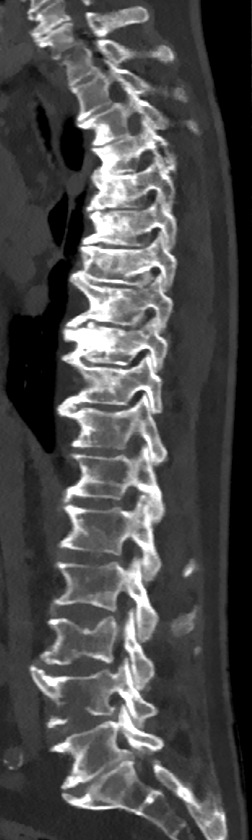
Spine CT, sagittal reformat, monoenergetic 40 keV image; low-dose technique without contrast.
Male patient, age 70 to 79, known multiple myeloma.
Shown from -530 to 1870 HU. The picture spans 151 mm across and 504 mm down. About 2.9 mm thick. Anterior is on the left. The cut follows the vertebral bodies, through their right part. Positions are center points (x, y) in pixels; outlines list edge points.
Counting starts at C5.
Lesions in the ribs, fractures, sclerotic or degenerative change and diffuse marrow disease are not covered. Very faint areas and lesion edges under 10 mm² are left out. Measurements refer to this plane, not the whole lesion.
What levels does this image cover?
The image shows C5 to L5.
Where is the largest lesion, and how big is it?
Lytic lesion, 25 mm, outline (70, 680) (79, 680) (79, 684) (82, 685) (83, 688) (88, 687) (91, 695) (90, 703) (94, 708) (88, 705) (85, 706) (83, 712) (77, 716) (73, 718) (69, 716) (62, 718) (58, 714) (60, 708) (64, 704) (60, 698) (63, 697) (65, 684).
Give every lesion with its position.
- Lytic lesion, 6 mm, at center (161, 152).
- Lytic lesion, 8 mm, at center (140, 200).
- Lytic lesion, 6 mm, at center (139, 238).
- Lytic lesion, 19 mm, at center (78, 641).
- Lytic lesion, 25 mm, outline (70, 680) (79, 680) (79, 684) (82, 685) (83, 688) (88, 687) (91, 695) (90, 703) (94, 708) (88, 705) (85, 706) (83, 712) (77, 716) (73, 718) (69, 716) (62, 718) (58, 714) (60, 708) (64, 704) (60, 698) (63, 697) (65, 684).